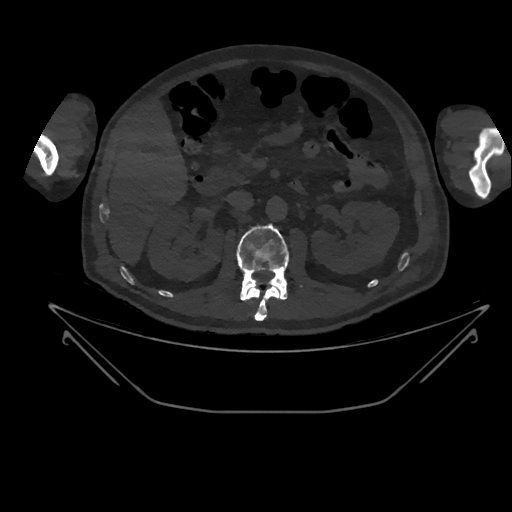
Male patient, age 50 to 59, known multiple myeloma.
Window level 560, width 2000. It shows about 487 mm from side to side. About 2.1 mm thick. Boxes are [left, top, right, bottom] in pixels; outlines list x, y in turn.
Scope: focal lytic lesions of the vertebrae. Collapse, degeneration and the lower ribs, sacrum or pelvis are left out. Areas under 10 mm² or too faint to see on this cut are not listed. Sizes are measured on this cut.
Transverse CT image of the body, 40 keV virtual monoenergetic image; low-dose technique without contrast.
Lumbar spine.
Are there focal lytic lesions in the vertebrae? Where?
- Lytic lesion, 42 x 26 mm, seen as 2 separate areas, of which the first was measured, outline [266, 229, 269, 229, 277, 235, 281, 240, 280, 244, 278, 242, 275, 242, 274, 239, 270, 238, 260, 247, 257, 247, 256, 244, 254, 246, 254, 244, 250, 240, 247, 240, 244, 245, 248, 250, 251, 251, 250, 253, 253, 256, 253, 258, 248, 264, 244, 262, 244, 258, 240, 254, 240, 252, 242, 251, 241, 247, 243, 240, 252, 231, 254, 234, 260, 235, 260, 242, 264, 243, 264, 232] and [271, 250, 284, 265].
- Lytic lesion, 14 x 7 mm, at [256, 260, 268, 267].